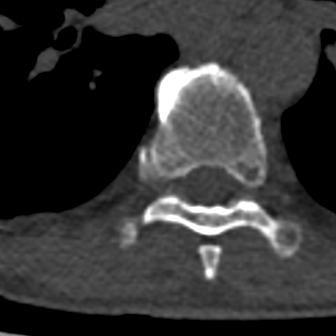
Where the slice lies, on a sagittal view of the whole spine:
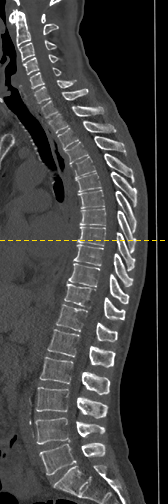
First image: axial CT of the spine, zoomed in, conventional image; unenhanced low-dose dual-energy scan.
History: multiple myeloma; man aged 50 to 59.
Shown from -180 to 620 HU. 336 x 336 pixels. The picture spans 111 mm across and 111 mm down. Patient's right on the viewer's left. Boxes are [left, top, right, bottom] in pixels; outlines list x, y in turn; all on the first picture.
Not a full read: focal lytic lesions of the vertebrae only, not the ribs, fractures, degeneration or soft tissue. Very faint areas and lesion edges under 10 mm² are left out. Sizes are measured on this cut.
The slice cuts parts of T7 and T8.
The vertebra's cross-section is at [120, 64, 298, 255].
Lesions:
Focal osteolytic lesion, 0.8 x 0.5 cm, at [239, 163, 257, 181].
In all, one focal osteolytic lesion on this image.